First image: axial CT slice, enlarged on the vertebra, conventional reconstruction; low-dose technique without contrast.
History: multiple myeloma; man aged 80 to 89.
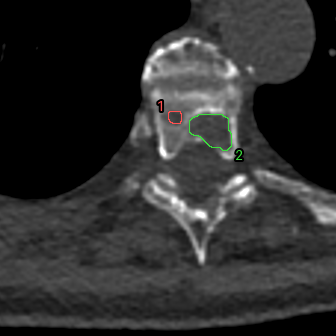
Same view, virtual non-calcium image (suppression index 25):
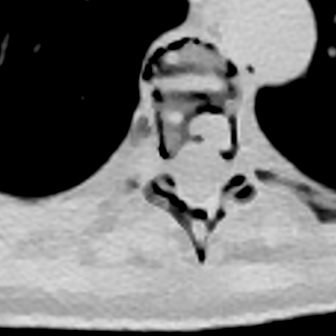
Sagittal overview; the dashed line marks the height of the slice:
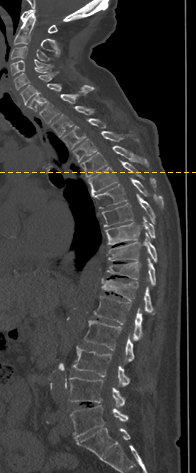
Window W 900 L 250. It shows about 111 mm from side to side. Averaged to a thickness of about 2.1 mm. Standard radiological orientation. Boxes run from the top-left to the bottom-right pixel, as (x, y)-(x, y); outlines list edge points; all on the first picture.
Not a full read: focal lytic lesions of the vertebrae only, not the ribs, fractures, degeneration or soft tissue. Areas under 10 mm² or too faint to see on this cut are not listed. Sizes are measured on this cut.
Levels in the slice: T5 and T6.
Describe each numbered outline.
1. Focal lytic lesion, 5 by 3 mm, at (169, 112)-(180, 122).
2. 16 by 10 mm focal lytic lesion, at (190, 115)-(230, 149).